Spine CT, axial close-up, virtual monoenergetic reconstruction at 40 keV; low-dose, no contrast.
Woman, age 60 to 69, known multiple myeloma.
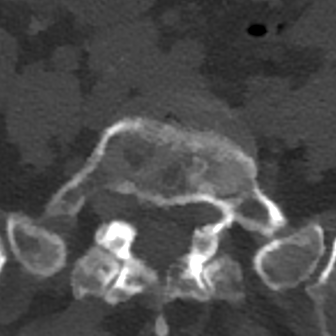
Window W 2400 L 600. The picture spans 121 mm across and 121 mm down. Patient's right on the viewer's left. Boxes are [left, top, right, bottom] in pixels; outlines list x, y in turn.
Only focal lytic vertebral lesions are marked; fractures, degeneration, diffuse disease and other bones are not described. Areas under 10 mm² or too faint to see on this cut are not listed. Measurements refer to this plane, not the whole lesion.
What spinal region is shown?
The slice lies in the lumbar spine.
The vertebra's cross-section is at [48, 120, 283, 301].
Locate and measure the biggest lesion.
13 mm lytic lesion, outline [99, 162, 106, 167, 111, 176, 106, 179, 106, 183, 101, 186, 94, 186, 92, 190, 87, 187, 83, 193, 80, 183, 90, 179, 89, 174, 98, 167].
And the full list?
- 13 mm lytic lesion, outline [99, 162, 106, 167, 111, 176, 106, 179, 106, 183, 101, 186, 94, 186, 92, 190, 87, 187, 83, 193, 80, 183, 90, 179, 89, 174, 98, 167].
- 9 mm lytic lesion, at [123, 148, 143, 170].
- 9 mm lytic lesion, at [160, 162, 180, 186].